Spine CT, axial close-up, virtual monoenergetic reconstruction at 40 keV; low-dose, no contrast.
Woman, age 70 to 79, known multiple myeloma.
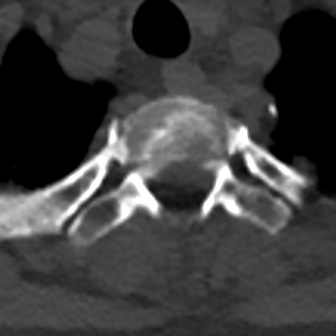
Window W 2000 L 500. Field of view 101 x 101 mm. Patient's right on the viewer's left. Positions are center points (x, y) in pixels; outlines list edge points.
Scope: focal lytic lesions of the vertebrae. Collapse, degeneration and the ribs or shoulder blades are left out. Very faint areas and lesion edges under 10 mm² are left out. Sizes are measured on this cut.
The slice lies in the thoracic spine.
The slice cuts parts of T1 and T2.
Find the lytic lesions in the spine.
No lytic lesion is recorded on this cut.